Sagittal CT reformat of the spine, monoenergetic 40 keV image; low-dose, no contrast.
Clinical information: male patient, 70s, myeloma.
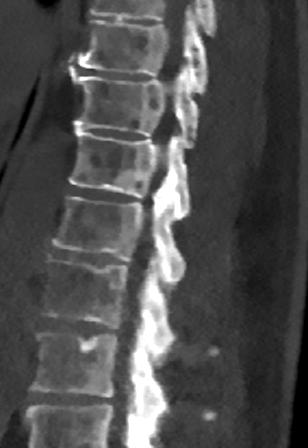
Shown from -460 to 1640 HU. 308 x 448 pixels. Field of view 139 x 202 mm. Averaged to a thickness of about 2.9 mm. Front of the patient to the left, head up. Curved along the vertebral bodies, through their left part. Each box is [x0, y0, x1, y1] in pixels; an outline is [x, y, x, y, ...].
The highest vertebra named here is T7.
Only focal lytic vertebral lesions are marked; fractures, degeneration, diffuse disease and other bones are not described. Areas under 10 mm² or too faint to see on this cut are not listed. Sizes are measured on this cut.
The image shows T7 to L2.
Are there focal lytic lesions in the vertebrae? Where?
[{"label": "focal osteolytic lesion", "size": "partly visible", "location": "[99, 0, 105, 9]"},
{"label": "focal osteolytic lesion", "size": "0.8 x 0.7 cm", "location": "[130, 35, 147, 49]"},
{"label": "focal osteolytic lesion", "size": "0.7 x 0.4 cm", "location": "[98, 83, 107, 97]"},
{"label": "focal osteolytic lesion", "size": "0.4 x 0.3 cm", "location": "[131, 120, 138, 128]"},
{"label": "focal osteolytic lesion", "size": "0.4 x 0.3 cm", "location": "[150, 99, 157, 107]"},
{"label": "focal osteolytic lesion", "size": "1.4 x 0.7 cm", "location": "seen as 2 separate areas, of which the first was measured, outline [117, 145, 120, 145, 120, 167, 116, 175, 110, 175, 111, 171, 106, 166, 106, 157] and [91, 155, 99, 166]"},
{"label": "focal osteolytic lesion", "size": "0.8 x 0.4 cm", "location": "[72, 205, 83, 219]"},
{"label": "focal osteolytic lesion", "size": "partly visible", "location": "[45, 431, 60, 447]"}]